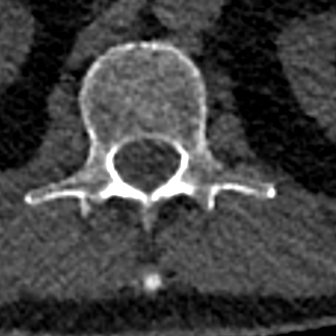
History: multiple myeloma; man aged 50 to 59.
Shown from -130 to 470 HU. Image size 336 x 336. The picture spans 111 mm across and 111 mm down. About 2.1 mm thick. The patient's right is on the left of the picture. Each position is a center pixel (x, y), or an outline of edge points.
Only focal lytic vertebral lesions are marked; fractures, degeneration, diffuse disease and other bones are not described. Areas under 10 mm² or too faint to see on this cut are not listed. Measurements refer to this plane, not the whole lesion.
Spine CT, axial close-up, standard (polyenergetic) image; low-dose technique without contrast.
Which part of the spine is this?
Lumbar spine.
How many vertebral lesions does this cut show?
No focal lytic lesion is marked on this image.